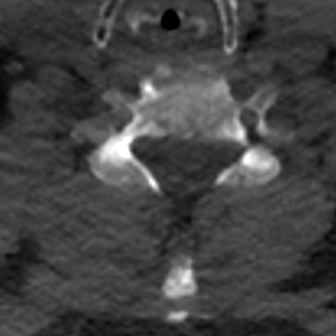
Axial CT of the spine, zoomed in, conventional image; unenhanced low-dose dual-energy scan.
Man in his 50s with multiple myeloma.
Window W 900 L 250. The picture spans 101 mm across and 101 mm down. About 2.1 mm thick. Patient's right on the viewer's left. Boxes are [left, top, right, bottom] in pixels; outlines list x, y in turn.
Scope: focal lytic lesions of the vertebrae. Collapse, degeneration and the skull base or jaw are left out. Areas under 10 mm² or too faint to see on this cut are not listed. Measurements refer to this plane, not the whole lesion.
The slice lies in the cervical spine.
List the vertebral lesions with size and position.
No lytic lesion is recorded on this cut.